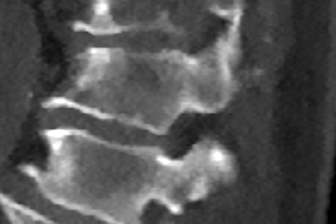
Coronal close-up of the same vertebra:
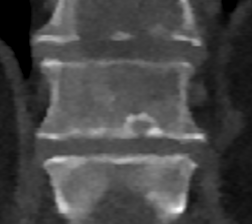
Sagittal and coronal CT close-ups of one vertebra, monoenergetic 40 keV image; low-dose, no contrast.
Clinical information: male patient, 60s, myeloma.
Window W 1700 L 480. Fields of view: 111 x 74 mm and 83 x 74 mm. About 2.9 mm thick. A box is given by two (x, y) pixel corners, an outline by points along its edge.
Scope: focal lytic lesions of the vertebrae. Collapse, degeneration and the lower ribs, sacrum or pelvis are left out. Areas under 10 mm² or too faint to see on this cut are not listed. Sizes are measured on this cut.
The pictures show the thoracic and lumbar spine.
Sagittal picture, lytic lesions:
Partly shown focal lytic lesion, at (112, 0)-(188, 25).
6 by 3 mm focal lytic lesion, at (75, 89)-(90, 101).
13 by 8 mm focal lytic lesion, at (127, 60)-(159, 89).
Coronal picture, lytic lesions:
Partly shown focal lytic lesion, outline (79, 0) (176, 0) (182, 9) (185, 32) (181, 34) (178, 29) (171, 30) (156, 22) (143, 34) (120, 30) (107, 36) (84, 38) (76, 32) (73, 11).
9 by 7 mm focal lytic lesion, at (159, 69)-(179, 94).
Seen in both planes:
The lesion at (127, 60)-(159, 89) (sagittal) is the one at (159, 69)-(179, 94) (coronal): 11 mm front to back, 7 mm side to side, 10 mm tall.